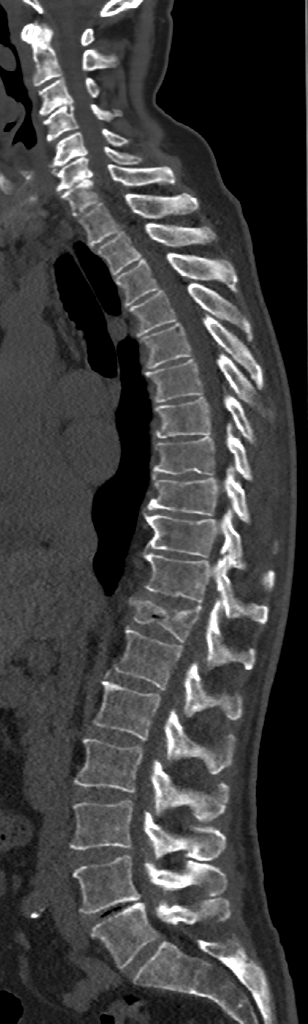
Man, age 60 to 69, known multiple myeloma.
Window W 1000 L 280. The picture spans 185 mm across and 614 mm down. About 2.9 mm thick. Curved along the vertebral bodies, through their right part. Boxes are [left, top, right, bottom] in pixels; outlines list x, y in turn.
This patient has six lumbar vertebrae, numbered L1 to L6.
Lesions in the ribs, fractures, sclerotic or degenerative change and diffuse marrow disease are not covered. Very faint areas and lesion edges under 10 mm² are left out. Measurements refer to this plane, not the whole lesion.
Spine CT, sagittal reformat, conventional reconstruction; non-contrast, dual-layer spectral CT.
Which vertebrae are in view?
Vertebrae in view: C1 to L6.
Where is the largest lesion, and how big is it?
15 mm osteolytic lesion, at [72, 189, 82, 213].
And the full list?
5 mm osteolytic lesion, at [37, 54, 44, 62].
15 mm osteolytic lesion, at [72, 189, 82, 213].
9 mm osteolytic lesion, at [127, 277, 136, 290].
10 mm osteolytic lesion, at [173, 418, 186, 431].